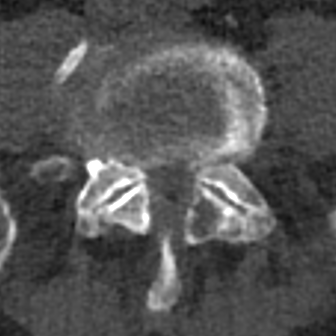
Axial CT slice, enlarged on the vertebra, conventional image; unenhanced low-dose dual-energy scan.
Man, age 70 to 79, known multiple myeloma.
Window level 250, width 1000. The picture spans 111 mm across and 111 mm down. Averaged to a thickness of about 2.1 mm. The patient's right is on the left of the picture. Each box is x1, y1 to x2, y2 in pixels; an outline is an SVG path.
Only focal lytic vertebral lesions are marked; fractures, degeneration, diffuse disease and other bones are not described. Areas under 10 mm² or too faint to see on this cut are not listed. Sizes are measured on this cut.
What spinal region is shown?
The slice lies in the lumbar spine.
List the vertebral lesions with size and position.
- 10 x 6 mm focal osteolytic lesion, at x1=193 y1=205 x2=213 y2=234.